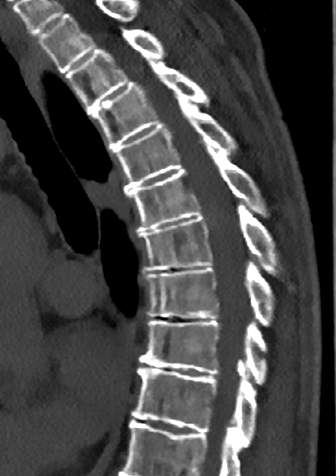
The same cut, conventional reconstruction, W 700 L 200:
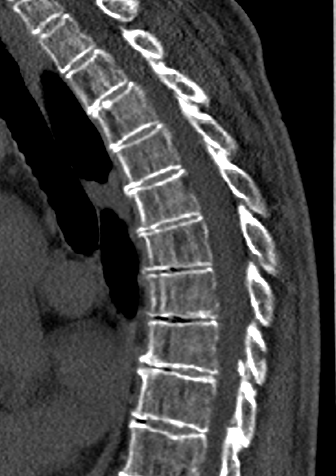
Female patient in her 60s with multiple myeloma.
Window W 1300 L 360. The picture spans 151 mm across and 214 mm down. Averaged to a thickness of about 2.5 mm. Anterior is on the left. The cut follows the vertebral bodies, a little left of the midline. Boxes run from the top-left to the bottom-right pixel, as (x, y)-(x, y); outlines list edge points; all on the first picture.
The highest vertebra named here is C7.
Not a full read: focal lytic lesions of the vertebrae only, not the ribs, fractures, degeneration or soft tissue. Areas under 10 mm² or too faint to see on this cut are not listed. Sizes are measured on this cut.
Top picture: spine CT, sagittal reformat, virtual monoenergetic reconstruction at 40 keV; non-contrast, dual-layer spectral CT.
Levels shown: C7 to T10.
Findings:
Focal osteolytic lesion, 14 x 6 mm, at (74, 71)-(95, 100). Focal osteolytic lesion, 15 x 6 mm, at (95, 56)-(114, 84). Focal osteolytic lesion, 12 x 4 mm, at (106, 111)-(117, 135). Focal osteolytic lesion, 7 x 3 mm, at (179, 84)-(192, 93). Focal osteolytic lesion, 6 x 2 mm, at (133, 165)-(138, 178). 5 x 3 mm focal osteolytic lesion, at (183, 178)-(189, 188). 7 x 4 mm focal osteolytic lesion, at (174, 235)-(182, 249). Focal osteolytic lesion, 12 x 3 mm, at (163, 333)-(169, 358). Partly visible focal osteolytic lesion, at (179, 468)-(187, 475).
Total: nine focal osteolytic lesions.